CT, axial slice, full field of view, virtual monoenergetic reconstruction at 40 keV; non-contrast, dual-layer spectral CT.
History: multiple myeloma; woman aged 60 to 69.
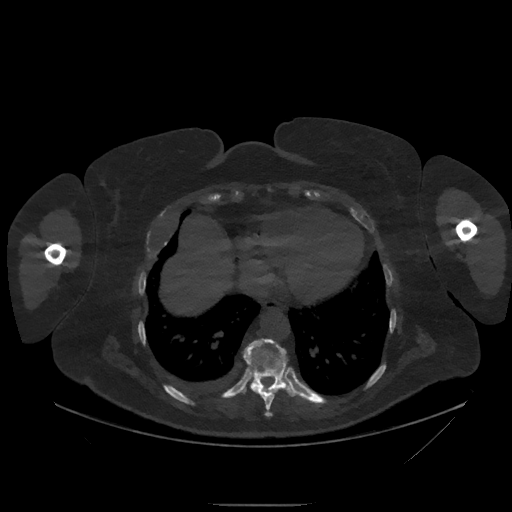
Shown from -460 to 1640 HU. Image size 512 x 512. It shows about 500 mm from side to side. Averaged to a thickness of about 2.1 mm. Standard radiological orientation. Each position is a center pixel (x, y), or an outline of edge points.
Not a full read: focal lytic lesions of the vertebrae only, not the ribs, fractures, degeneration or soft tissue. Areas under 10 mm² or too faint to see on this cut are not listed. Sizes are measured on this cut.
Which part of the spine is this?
The slice lies in the thoracic spine.
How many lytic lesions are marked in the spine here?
One focal lytic lesion.
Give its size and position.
- 18 by 9 mm focal lytic lesion, at center (269, 348).